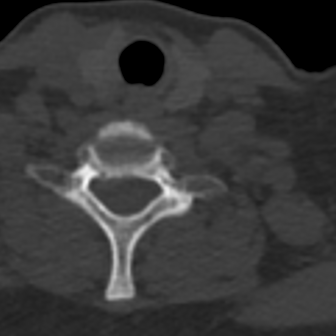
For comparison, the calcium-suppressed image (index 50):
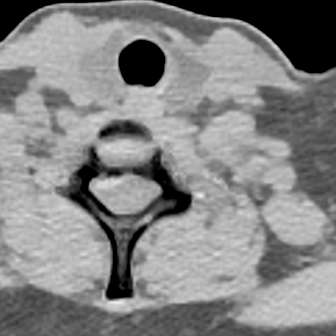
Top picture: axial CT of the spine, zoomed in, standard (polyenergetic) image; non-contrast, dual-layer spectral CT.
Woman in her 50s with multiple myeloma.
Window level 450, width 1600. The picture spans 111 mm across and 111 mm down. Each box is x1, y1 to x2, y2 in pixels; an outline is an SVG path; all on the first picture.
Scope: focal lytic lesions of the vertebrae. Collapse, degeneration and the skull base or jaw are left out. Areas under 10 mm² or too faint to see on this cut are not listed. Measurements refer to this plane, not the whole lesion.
The slice lies in the cervical spine.
Findings:
No lytic lesion is recorded on this cut.